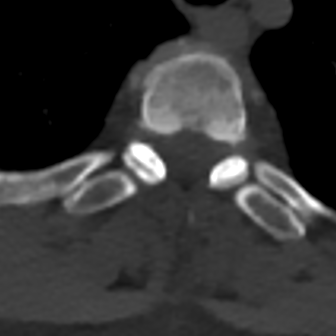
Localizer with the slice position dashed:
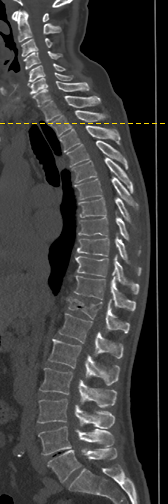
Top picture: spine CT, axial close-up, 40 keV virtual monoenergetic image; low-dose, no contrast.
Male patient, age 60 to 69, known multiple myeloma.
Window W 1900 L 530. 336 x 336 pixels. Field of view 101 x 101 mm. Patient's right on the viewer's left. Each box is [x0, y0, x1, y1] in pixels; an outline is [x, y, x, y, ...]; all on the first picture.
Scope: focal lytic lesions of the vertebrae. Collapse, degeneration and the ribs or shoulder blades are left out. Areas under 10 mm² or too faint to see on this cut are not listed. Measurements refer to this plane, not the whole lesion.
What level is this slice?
The slice cuts parts of T2 and T3.
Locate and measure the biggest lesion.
No lytic lesion was outlined on this cut.